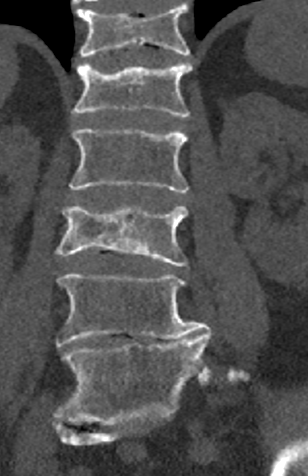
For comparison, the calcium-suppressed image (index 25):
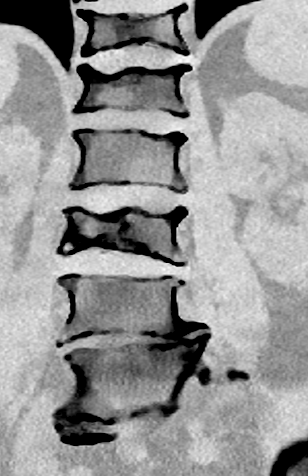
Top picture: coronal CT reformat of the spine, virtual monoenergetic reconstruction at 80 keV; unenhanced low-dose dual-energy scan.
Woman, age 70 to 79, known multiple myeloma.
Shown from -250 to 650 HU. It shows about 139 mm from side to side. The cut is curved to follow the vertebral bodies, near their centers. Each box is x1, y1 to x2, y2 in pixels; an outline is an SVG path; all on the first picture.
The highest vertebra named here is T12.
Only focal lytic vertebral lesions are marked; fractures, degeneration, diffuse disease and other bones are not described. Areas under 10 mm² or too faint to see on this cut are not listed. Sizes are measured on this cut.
Vertebrae in view: T12 to L5.
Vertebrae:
T12: x1=77 y1=4 x2=189 y2=56; L1: x1=73 y1=64 x2=191 y2=116; L2: x1=69 y1=130 x2=187 y2=192; L3: x1=56 y1=207 x2=187 y2=265; L4: x1=56 y1=274 x2=206 y2=344; L5: x1=57 y1=335 x2=208 y2=423
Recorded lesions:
9 x 6 mm focal lytic lesion, at x1=85 y1=219 x2=101 y2=235.
In all, one focal lytic lesion on this image.